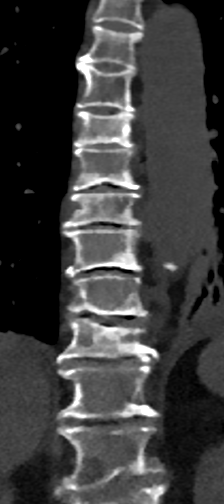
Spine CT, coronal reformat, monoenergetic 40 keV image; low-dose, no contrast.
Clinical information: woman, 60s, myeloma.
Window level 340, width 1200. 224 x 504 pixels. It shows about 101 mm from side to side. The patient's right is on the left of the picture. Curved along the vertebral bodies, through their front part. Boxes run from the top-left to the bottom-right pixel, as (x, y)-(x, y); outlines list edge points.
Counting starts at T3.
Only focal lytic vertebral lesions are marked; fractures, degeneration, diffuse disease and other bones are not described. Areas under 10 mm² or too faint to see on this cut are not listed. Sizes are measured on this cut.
Vertebrae in view: T3 to L2.
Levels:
T3: (93, 0)-(143, 27)
T4: (80, 26)-(141, 68)
T5: (78, 65)-(132, 110)
T6: (74, 113)-(132, 146)
T7: (74, 149)-(137, 188)
T8: (65, 192)-(138, 226)
T9: (65, 230)-(139, 274)
T10: (69, 274)-(145, 315)
T11: (58, 320)-(157, 360)
T12: (59, 366)-(157, 417)
L1: (58, 427)-(162, 491)
L2: (57, 486)-(164, 503)
Recorded lesions:
Lytic lesion, partly shown, at (118, 0)-(134, 19). Lytic lesion, 10 x 6 mm, at (95, 40)-(109, 56). Lytic lesion, 14 x 7 mm, at (99, 78)-(124, 101). Lytic lesion, 8 x 6 mm, at (114, 196)-(128, 212). Lytic lesion, 12 x 10 mm, outline (93, 458) (102, 462) (102, 476) (96, 478) (91, 483) (85, 483) (81, 477) (85, 467) (84, 460).
In all, five lytic lesions on this image.